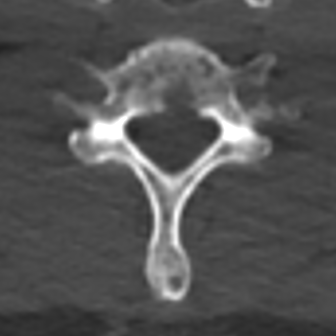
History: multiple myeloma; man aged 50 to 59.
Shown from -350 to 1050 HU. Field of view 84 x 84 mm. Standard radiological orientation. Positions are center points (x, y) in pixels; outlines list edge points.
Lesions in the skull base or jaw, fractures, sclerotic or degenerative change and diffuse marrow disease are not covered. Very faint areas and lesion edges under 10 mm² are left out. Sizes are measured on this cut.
Spine CT, axial close-up, standard (polyenergetic) image; unenhanced low-dose dual-energy scan.
The slice lies in the cervical spine.
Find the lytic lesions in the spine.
0.9 x 0.8 cm focal osteolytic lesion, outline (181, 81) (189, 87) (193, 96) (193, 113) (168, 115) (163, 94).
In all, one focal osteolytic lesion on this image.